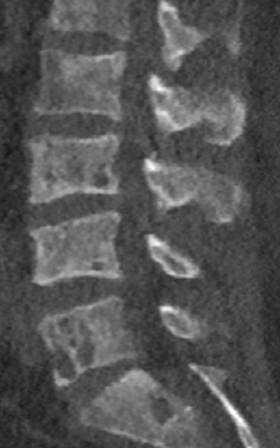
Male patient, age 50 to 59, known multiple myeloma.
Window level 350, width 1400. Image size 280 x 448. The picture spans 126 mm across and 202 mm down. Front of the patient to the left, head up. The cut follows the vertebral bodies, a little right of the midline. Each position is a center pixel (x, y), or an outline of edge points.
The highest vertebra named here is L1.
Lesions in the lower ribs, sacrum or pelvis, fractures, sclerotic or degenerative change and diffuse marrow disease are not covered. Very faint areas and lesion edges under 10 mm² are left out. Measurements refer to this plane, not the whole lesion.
Sagittal reconstruction of a spine CT, standard (polyenergetic) image; low-dose, no contrast.
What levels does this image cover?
Vertebrae in view: L1 to L5.
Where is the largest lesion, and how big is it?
14 mm lytic lesion, in 2 parts (size of the first), center (62, 364) and center (85, 354).
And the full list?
- 7 mm lytic lesion, at center (100, 180).
- 14 mm lytic lesion, in 2 parts (size of the first), center (62, 364) and center (85, 354).